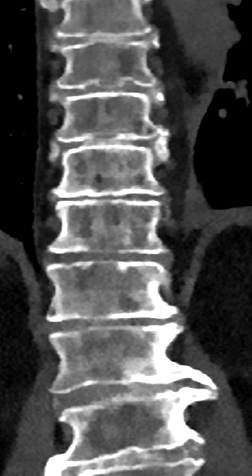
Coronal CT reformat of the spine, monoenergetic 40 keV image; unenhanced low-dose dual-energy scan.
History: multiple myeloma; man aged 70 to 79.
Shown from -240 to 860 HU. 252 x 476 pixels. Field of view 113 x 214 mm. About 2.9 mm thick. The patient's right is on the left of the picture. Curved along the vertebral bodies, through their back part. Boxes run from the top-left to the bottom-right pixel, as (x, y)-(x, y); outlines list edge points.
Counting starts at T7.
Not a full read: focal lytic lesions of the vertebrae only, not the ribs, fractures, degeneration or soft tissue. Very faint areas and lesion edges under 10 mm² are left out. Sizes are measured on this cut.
Vertebrae in view: T7 to L3.
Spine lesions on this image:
13 x 8 mm lytic lesion, at (118, 49)-(135, 76). 6 x 4 mm lytic lesion, at (132, 120)-(141, 132). 6 x 5 mm lytic lesion, at (75, 160)-(86, 173).
Summary: three lytic lesions. The largest measures 13 x 8 mm.